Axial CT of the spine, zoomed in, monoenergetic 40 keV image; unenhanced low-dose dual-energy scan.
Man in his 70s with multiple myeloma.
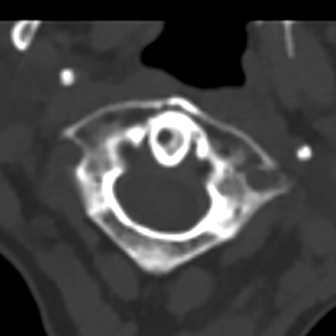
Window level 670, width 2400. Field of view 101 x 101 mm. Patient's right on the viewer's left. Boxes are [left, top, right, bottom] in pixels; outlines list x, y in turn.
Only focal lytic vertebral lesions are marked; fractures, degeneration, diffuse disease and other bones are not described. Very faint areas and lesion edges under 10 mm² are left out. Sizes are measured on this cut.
The slice cuts parts of C1 and C2.
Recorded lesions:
[{"label": "osteolytic lesion", "size": "12 x 6 mm", "location": "outline [207, 124, 238, 138, 240, 143, 230, 147, 228, 152, 221, 152, 222, 144, 207, 132]"},
{"label": "osteolytic lesion", "size": "5 x 3 mm", "location": "[158, 131, 170, 143]"}]